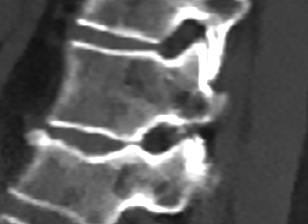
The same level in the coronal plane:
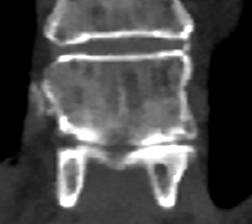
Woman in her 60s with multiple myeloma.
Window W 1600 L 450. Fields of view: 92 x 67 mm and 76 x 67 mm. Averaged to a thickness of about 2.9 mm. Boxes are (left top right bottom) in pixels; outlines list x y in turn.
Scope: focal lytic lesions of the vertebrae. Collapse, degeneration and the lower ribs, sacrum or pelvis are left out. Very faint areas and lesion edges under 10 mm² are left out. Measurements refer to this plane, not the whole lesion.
Spine CT, one level in sagittal and coronal reformats, virtual monoenergetic reconstruction at 40 keV; unenhanced low-dose dual-energy scan.
Region: thoracic spine.
Centered on T11. Also in view: T10 and T12.
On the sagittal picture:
9 by 6 mm osteolytic lesion, at (123 62 143 91). Osteolytic lesion, 10 by 5 mm, at (113 166 133 196).
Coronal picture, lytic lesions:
Partly shown osteolytic lesion, outline (151 0 173 0 170 7 176 17 171 25 160 25 155 22 164 17 164 7 142 5 142 2 149 3). Osteolytic lesion, 10 by 6 mm, outline (162 62 171 63 166 71 170 88 167 93 163 86 155 86 151 79 152 74 161 74). Osteolytic lesion, 5 by 4 mm, at (154 164 166 179).
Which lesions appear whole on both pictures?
The lesion at (123 62 143 91) (sagittal) is the one at (151 62 171 93) (coronal): 6 mm front to back, 6 mm side to side, 9 mm tall.
Sagittal (113 166 133 196) matches coronal (154 164 166 179); AP 6 mm, transverse 4 mm, craniocaudal 9 mm.